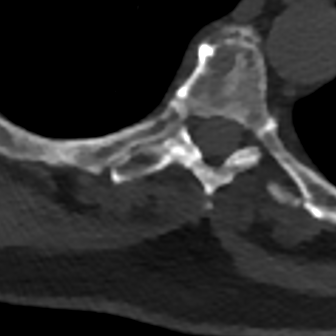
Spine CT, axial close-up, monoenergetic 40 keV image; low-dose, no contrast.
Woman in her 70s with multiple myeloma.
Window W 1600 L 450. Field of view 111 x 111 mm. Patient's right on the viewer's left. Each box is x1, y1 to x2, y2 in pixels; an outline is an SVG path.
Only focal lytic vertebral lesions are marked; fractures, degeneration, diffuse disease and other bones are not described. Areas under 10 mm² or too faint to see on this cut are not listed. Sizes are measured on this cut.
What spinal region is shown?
Region: thoracic spine.
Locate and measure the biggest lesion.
21 by 8 mm focal osteolytic lesion, outline M222 45L236 50L234 66L221 79L217 92L213 95L203 92L194 97L190 92L196 80L212 72L207 64Z.
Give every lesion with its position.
- 21 by 8 mm focal osteolytic lesion, outline M222 45L236 50L234 66L221 79L217 92L213 95L203 92L194 97L190 92L196 80L212 72L207 64Z.
- 6 by 3 mm focal osteolytic lesion, at x1=244 y1=50 x2=254 y2=66.